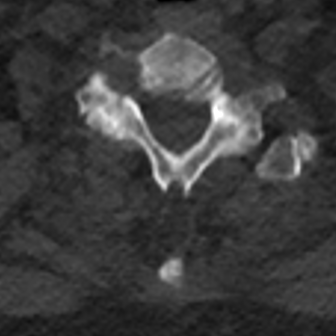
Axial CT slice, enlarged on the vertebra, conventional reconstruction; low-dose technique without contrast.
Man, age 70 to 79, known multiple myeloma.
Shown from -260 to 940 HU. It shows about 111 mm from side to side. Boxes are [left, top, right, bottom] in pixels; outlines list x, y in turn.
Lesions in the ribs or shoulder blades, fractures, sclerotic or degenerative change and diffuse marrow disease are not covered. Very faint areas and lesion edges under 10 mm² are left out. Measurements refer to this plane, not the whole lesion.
Cervical and thoracic spine.
The slice cuts parts of C6, C7 and T1.
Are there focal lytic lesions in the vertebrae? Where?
No focal lytic lesion is marked on this image.